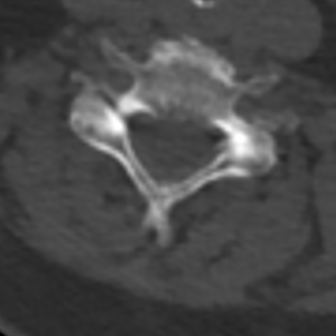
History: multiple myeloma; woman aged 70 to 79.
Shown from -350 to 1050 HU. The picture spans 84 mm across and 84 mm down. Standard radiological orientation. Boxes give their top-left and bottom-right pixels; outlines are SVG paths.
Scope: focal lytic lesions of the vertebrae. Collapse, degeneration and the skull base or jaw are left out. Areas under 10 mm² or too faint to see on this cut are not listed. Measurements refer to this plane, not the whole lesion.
Transverse CT image centered on the spine, conventional image; low-dose, no contrast.
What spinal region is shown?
The slice lies in the cervical spine.
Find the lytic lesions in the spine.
No focal lytic lesion is marked on this image.